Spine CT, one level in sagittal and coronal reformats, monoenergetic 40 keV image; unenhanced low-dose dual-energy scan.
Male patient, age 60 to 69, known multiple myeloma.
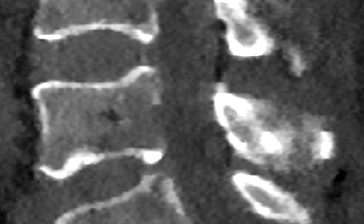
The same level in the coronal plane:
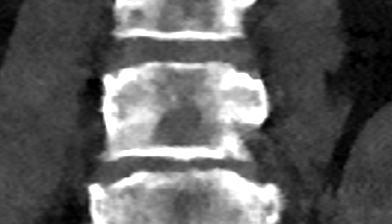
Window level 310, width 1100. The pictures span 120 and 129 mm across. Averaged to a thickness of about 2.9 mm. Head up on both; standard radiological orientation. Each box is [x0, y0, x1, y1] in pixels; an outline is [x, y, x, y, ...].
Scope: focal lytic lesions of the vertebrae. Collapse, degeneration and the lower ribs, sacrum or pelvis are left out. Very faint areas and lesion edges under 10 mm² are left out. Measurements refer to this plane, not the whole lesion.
The pictures show the lumbar spine.
The pictures are centered on L4. Also in view: L3 and L5.
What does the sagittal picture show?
Focal osteolytic lesion, partly shown, at [123, 0, 148, 23]. Focal osteolytic lesion, 25 x 19 mm, outline [126, 92, 148, 92, 151, 96, 162, 145, 138, 149, 127, 147, 119, 151, 98, 148, 96, 137, 113, 126, 123, 126, 126, 123, 128, 112, 118, 109]. Focal osteolytic lesion, partly shown, outline [153, 181, 160, 182, 158, 188, 163, 191, 161, 200, 166, 205, 164, 212, 174, 214, 181, 223, 185, 223, 166, 223, 159, 218, 155, 220, 156, 223, 135, 223, 133, 218, 137, 214, 132, 209, 110, 209, 109, 216, 105, 216, 102, 223, 89, 223, 92, 208, 100, 212, 107, 206, 131, 199, 135, 194, 148, 193].
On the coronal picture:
Partly shown focal osteolytic lesion, at [182, 0, 200, 17]. Focal osteolytic lesion, 22 x 17 mm, at [153, 88, 209, 146]. Partly shown focal osteolytic lesion, at [168, 189, 213, 223].
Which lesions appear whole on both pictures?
Sagittal [95, 92, 163, 151] matches coronal [153, 88, 209, 146]; AP 23 mm, transverse 19 mm, craniocaudal 20 mm.